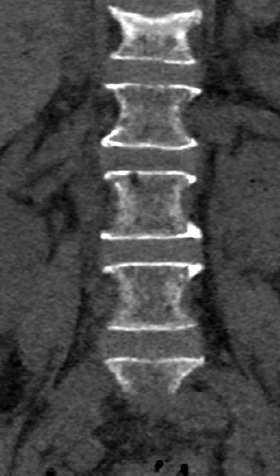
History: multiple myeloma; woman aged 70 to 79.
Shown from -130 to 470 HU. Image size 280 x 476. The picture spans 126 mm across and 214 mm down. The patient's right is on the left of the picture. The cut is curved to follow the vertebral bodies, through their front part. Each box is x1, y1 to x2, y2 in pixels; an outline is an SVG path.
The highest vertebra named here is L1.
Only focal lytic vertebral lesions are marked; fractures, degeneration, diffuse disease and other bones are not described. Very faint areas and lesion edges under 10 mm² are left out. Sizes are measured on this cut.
Coronal reconstruction of a spine CT, conventional image; low-dose technique without contrast.
The image shows L1 to L5.
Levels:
L1: x1=109 y1=7 x2=201 y2=65; L2: x1=103 y1=84 x2=199 y2=149; L3: x1=101 y1=170 x2=201 y2=238; L4: x1=105 y1=262 x2=201 y2=330; L5: x1=106 y1=357 x2=203 y2=396
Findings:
5 mm osteolytic lesion, at x1=166 y1=37 x2=175 y2=45. 6 mm osteolytic lesion, at x1=129 y1=174 x2=140 y2=186. Osteolytic lesion, 14 mm, at x1=136 y1=372 x2=167 y2=395.
In all, three osteolytic lesions on this image. The largest measures 14 mm.